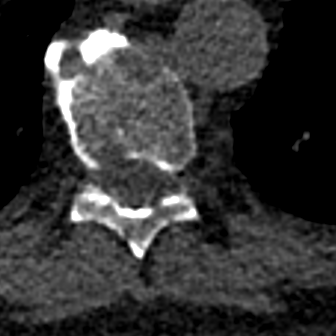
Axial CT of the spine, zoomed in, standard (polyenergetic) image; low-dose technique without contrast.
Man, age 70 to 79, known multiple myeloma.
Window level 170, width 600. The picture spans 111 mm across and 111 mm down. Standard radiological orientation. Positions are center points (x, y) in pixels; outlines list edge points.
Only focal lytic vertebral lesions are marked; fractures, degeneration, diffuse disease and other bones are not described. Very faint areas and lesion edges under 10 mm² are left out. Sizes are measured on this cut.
Region: thoracic spine.
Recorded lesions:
[{"label": "focal osteolytic lesion", "size": "1.0 x 0.5 cm", "location": "center (107, 152)"},
{"label": "focal osteolytic lesion", "size": "1.7 x 0.9 cm", "location": "center (136, 67)"},
{"label": "focal osteolytic lesion", "size": "0.8 x 0.6 cm", "location": "center (121, 116)"}]